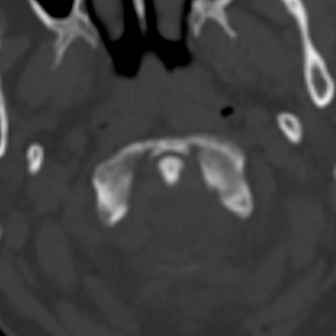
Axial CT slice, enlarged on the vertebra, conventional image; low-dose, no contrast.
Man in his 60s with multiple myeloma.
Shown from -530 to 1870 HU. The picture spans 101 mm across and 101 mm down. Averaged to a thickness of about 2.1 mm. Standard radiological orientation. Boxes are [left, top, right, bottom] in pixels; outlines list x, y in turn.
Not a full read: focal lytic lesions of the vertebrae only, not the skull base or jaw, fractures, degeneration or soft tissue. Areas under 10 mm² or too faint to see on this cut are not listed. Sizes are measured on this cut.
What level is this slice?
The slice cuts parts of C1 and C2.
C1 lies at [92, 137, 252, 226].
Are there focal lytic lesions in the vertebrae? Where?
No lytic lesion was outlined on this cut.